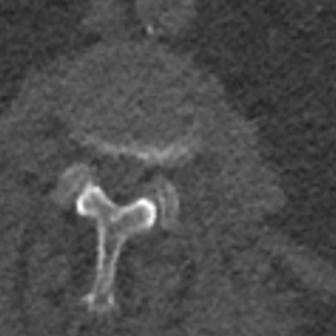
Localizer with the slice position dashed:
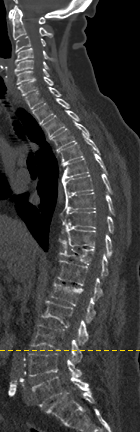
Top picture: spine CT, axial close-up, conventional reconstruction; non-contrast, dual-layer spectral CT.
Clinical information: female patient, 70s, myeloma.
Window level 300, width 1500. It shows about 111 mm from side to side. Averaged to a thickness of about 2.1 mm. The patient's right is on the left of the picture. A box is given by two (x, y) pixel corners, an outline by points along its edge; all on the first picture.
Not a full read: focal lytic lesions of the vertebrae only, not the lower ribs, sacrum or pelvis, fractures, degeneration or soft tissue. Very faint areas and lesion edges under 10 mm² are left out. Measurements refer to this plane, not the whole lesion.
Levels in the slice: L3 and L4.
L3 lies at (74, 145)-(181, 310).
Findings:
No focal lytic lesion is marked on this image.